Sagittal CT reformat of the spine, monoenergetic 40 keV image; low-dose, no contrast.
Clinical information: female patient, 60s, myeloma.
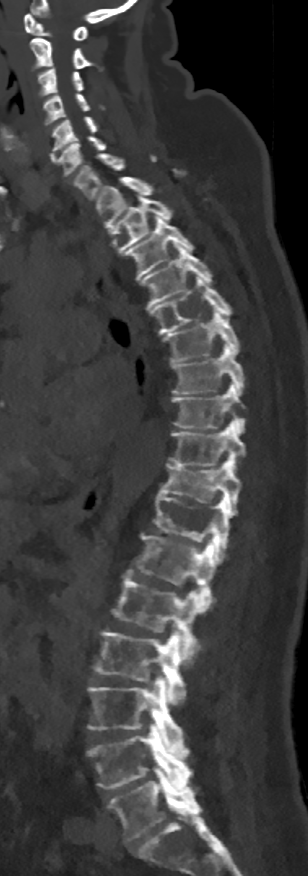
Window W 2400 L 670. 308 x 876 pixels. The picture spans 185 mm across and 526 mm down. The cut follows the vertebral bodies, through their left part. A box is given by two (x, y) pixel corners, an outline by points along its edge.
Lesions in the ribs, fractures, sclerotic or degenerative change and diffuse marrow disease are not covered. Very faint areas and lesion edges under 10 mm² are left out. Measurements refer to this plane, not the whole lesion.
Vertebrae in view: C1 to L5.
Recorded lesions:
| Finding | Size | Location |
|---|---|---|
| focal osteolytic lesion | 5 mm | (89, 181)-(95, 187) |
| focal osteolytic lesion | 7 mm | (103, 209)-(112, 219) |
| focal osteolytic lesion | 12 mm | (117, 226)-(129, 244) |
| focal osteolytic lesion | 8 mm | (144, 254)-(156, 266) |
| focal osteolytic lesion | 17 mm | (154, 265)-(180, 279) |
| focal osteolytic lesion | 15 mm | seen as 2 separate areas, of which the first was measured, (178, 296)-(198, 317) and (163, 308)-(175, 327) |
| focal osteolytic lesion | 11 mm | (176, 335)-(187, 353) |
| focal osteolytic lesion | 6 mm | (204, 408)-(210, 417) |
| focal osteolytic lesion | 13 mm | (180, 443)-(199, 459) |
| focal osteolytic lesion | 32 mm | outline (161, 501) (172, 502) (189, 509) (198, 509) (203, 514) (211, 516) (211, 518) (201, 531) (189, 530) (186, 527) (177, 525) (167, 514) (163, 513) (160, 507) |
| focal osteolytic lesion | 12 mm | (158, 549)-(170, 565) |
| focal osteolytic lesion | 16 mm | seen as 2 separate areas, of which the first was measured, (123, 591)-(143, 615) and (147, 596)-(167, 619) |
| focal osteolytic lesion | 32 mm | outline (122, 641) (128, 641) (136, 651) (139, 651) (142, 646) (145, 645) (152, 646) (156, 651) (156, 655) (136, 656) (135, 658) (139, 659) (136, 665) (131, 660) (126, 662) (116, 671) (112, 665) (123, 660) (120, 652) (115, 660) (110, 660) (106, 664) (105, 661) (110, 659) (112, 656) (110, 646) (120, 646) |
| focal osteolytic lesion | 26 mm | outline (107, 691) (135, 693) (133, 698) (136, 707) (133, 709) (133, 714) (125, 723) (113, 723) (111, 726) (106, 724) (103, 718) (106, 705) (100, 701) (106, 698) |
| focal osteolytic lesion | 30 mm | outline (136, 741) (140, 741) (144, 745) (144, 751) (139, 750) (137, 752) (138, 761) (136, 763) (136, 771) (132, 770) (128, 772) (122, 768) (118, 768) (109, 773) (105, 773) (103, 771) (110, 760) (119, 755) (126, 747) |
| focal osteolytic lesion | 11 mm | seen as 2 separate areas, of which the first was measured, (119, 799)-(131, 816) and (137, 815)-(144, 820) |